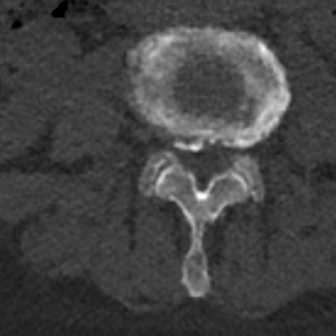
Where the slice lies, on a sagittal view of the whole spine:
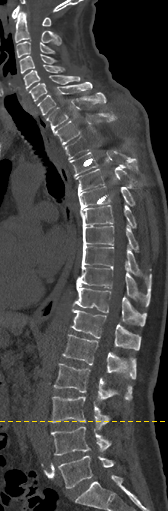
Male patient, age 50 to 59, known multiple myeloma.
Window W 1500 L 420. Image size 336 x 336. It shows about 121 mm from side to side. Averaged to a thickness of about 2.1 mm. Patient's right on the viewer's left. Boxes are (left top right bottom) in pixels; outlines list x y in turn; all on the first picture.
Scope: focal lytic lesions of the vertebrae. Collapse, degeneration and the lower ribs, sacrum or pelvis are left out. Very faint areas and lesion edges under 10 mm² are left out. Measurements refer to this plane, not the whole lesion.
Top picture: axial CT slice, enlarged on the vertebra, conventional reconstruction; non-contrast, dual-layer spectral CT.
The slice cuts parts of L3 and L4.
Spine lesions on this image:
No focal lytic lesion is marked on this image.